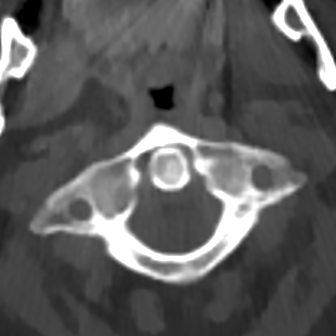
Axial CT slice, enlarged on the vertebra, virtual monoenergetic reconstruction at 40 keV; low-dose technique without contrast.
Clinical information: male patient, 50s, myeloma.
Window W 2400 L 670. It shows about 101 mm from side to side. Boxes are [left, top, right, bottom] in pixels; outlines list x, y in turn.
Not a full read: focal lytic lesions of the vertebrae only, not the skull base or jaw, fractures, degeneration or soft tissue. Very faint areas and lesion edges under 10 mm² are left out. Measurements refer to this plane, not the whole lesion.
Levels in the slice: C1 and C2.
Spine lesions on this image:
No focal lytic lesion is marked on this image.